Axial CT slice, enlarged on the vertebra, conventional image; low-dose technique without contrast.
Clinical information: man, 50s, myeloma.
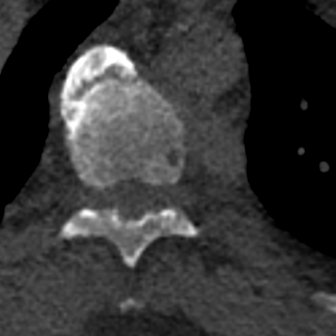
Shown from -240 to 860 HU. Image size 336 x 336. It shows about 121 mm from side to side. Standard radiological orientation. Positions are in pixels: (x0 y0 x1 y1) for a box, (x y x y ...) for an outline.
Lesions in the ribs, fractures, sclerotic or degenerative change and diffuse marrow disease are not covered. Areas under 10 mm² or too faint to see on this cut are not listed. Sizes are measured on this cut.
Region: thoracic spine.
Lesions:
6 x 4 mm focal osteolytic lesion, at (167 148 179 165).
Total: one focal osteolytic lesion.